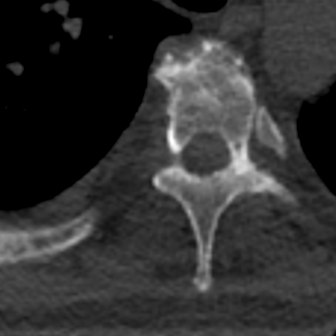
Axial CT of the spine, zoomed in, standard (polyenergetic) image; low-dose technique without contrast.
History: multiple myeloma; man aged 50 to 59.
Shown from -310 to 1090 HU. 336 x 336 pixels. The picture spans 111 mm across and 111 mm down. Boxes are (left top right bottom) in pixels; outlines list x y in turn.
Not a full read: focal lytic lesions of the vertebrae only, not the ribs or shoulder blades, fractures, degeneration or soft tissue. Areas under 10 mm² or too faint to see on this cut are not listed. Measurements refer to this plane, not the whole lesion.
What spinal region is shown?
The slice lies in the thoracic spine.
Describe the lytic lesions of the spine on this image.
No lytic lesion was outlined on this cut.